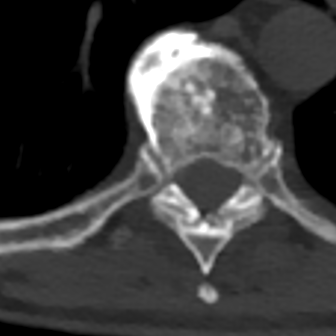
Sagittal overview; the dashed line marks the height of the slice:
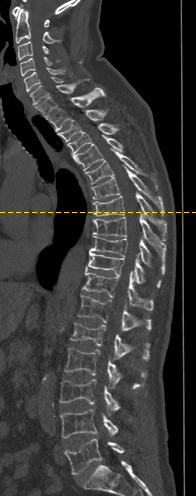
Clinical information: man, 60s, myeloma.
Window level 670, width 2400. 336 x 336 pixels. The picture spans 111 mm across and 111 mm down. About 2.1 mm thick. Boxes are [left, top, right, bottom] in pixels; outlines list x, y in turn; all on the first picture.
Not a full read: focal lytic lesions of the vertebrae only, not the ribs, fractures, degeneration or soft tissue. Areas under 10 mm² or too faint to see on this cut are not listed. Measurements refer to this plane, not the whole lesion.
First image: axial CT slice, enlarged on the vertebra, monoenergetic 40 keV image; unenhanced low-dose dual-energy scan.
The slice cuts parts of T7 and T8.
Vertebra: [129, 34, 270, 272].
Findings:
- Focal lytic lesion, 14 mm, seen as 3 separate areas, of which the first was measured, outline [219, 87, 232, 88, 245, 106, 255, 103, 252, 112, 238, 113, 234, 107, 236, 101, 233, 98, 228, 103, 220, 101, 216, 92], [218, 109, 229, 122] and [240, 149, 250, 160].